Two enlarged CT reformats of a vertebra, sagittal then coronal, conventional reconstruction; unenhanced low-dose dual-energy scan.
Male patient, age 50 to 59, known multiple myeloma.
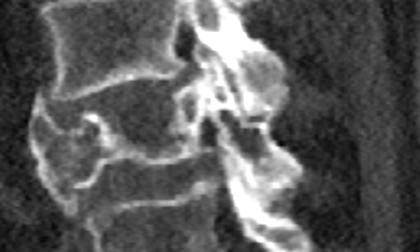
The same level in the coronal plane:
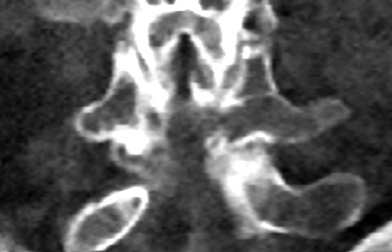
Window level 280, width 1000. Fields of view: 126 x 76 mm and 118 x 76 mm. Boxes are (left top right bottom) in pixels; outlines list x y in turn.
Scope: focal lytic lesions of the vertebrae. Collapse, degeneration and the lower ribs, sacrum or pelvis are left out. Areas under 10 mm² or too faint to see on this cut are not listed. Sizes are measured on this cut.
Lumbar spine.
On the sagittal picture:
Lytic lesion, 12 x 7 mm, at (104 8 138 37). Lytic lesion, 17 x 7 mm, outline (223 112 241 128 254 129 257 132 258 155 245 151 236 141 230 125 221 118). 5 x 4 mm lytic lesion, at (158 226 174 239).
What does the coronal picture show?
30 x 12 mm lytic lesion, outline (267 98 279 101 294 117 303 113 308 114 309 122 299 126 296 134 292 136 284 136 281 130 273 127 247 128 241 134 232 136 227 125 213 124 210 121 221 115 243 113 247 107). 12 x 9 mm lytic lesion, at (311 188 342 226).
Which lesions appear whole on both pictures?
The lesion at (221 112 259 155) (sagittal) is the one at (210 98 310 136) (coronal): 12 mm front to back, 30 mm side to side, 13 mm tall.